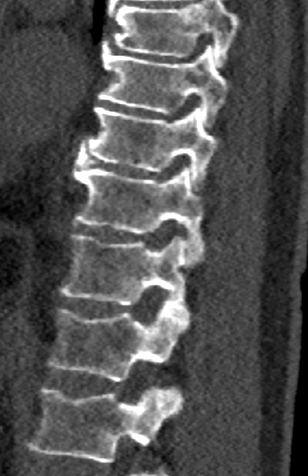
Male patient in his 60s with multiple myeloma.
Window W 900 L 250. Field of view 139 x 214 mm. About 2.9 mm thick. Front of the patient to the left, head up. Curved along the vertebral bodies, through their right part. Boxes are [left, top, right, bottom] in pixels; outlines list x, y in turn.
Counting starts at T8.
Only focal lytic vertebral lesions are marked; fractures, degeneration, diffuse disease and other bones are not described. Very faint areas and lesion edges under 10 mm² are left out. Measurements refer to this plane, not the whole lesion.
Sagittal reconstruction of a spine CT, conventional reconstruction; unenhanced low-dose dual-energy scan.
The image shows T8 to L2.
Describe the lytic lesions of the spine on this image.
5 mm osteolytic lesion, at [124, 39, 133, 45]. 11 mm osteolytic lesion, at [135, 15, 156, 29]; attenuation near 100 HU. 7 mm osteolytic lesion, at [168, 95, 178, 108]. 20 mm osteolytic lesion, outline [122, 120, 129, 120, 134, 126, 137, 123, 153, 124, 153, 133, 148, 132, 147, 136, 153, 139, 154, 144, 133, 144, 133, 141, 127, 137, 126, 134, 126, 130, 129, 127, 128, 124, 116, 123]; attenuation near 80 HU. 6 mm osteolytic lesion, at [179, 133, 192, 141]. Osteolytic lesion, 12 mm, outline [72, 334, 86, 337, 82, 343, 82, 347, 85, 351, 90, 353, 79, 353, 77, 357, 68, 357, 66, 355, 69, 353, 68, 346, 70, 343, 68, 340, 71, 338]; attenuation near 50 HU. Osteolytic lesion, 12 mm, outline [117, 326, 124, 327, 130, 333, 121, 352, 118, 352, 107, 344, 109, 335, 112, 337, 120, 337, 123, 334, 124, 332, 118, 330]; attenuation near 40 HU. 18 mm osteolytic lesion, outline [94, 410, 98, 410, 103, 414, 113, 415, 113, 420, 119, 423, 118, 426, 114, 429, 107, 425, 98, 429, 93, 429, 90, 428, 90, 424, 82, 424, 81, 423, 84, 422, 85, 419, 81, 412, 92, 412]; attenuation near 60 HU.
Summary: eight osteolytic lesions. Largest: 20 mm.